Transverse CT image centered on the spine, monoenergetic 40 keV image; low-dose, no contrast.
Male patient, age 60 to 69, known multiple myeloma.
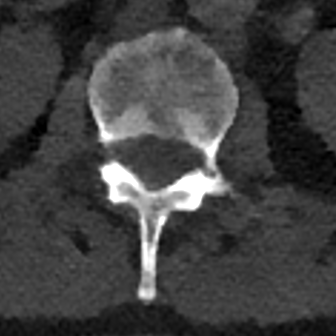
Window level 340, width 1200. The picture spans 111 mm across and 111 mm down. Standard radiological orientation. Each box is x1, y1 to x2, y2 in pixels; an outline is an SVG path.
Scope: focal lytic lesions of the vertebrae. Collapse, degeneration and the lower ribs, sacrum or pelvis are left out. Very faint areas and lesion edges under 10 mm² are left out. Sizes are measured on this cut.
The slice lies in the lumbar spine.
The slice passes through L1.
L1 lies at x1=90 y1=29 x2=238 y2=298.
Findings:
No lytic lesion was outlined on this cut.